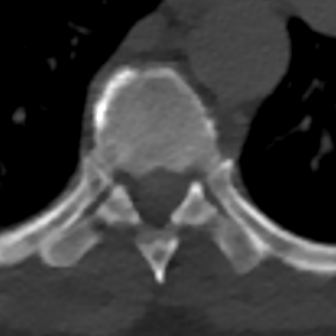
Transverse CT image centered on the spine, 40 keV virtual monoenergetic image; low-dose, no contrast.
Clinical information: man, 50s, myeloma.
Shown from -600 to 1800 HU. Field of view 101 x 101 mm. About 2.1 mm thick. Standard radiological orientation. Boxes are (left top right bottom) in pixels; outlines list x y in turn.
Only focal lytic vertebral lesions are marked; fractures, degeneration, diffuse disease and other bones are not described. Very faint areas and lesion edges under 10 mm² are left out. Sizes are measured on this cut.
The slice lies in the thoracic spine.
Levels in the slice: T6 and T7.
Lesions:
No lytic lesion was outlined on this cut.